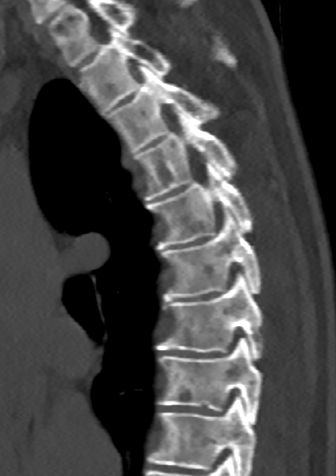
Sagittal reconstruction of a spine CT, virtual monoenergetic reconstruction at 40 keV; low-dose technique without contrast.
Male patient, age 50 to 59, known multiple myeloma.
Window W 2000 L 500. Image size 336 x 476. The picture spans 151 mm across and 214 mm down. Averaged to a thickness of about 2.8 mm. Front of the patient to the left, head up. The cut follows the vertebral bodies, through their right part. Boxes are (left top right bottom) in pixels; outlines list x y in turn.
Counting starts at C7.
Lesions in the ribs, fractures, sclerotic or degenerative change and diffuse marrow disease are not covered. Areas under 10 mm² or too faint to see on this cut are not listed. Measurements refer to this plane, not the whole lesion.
Levels shown: C7 to T10.
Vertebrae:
C7: (29 0 62 23)
T1: (49 0 134 65)
T2: (80 30 233 111)
T3: (107 68 218 152)
T4: (135 116 235 199)
T5: (148 164 251 248)
T6: (164 213 260 298)
T7: (158 276 262 358)
T8: (160 339 262 422)
T9: (148 398 253 475)
T10: (146 457 235 475)
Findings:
9 x 4 mm focal lytic lesion, at (137 46 153 59).
16 x 6 mm focal lytic lesion, at (156 151 171 186).
6 x 4 mm focal lytic lesion, at (191 224 202 232).
4 x 4 mm focal lytic lesion, at (204 266 212 274).
5 x 4 mm focal lytic lesion, at (180 391 190 401).
6 x 5 mm focal lytic lesion, at (226 366 237 377).